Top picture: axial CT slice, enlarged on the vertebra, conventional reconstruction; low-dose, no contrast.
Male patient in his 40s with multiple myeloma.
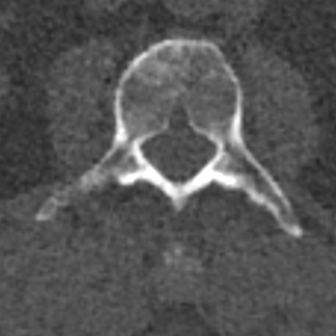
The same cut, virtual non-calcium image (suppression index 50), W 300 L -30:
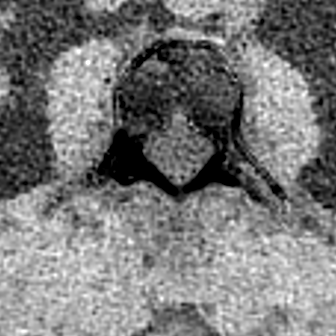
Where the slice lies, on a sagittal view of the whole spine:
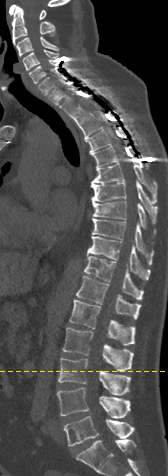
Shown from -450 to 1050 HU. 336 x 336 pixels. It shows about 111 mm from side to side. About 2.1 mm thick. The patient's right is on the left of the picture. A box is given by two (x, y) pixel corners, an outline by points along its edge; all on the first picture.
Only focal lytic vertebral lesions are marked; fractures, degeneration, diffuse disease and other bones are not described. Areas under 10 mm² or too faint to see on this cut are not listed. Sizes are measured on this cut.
Level: L3.
The vertebra's cross-section is at (37, 37)-(301, 234).
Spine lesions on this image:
No lytic lesion is recorded on this cut.